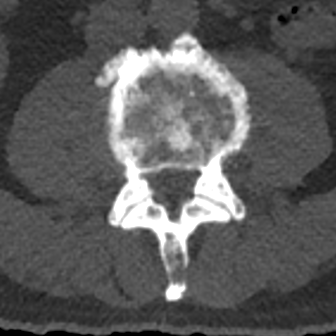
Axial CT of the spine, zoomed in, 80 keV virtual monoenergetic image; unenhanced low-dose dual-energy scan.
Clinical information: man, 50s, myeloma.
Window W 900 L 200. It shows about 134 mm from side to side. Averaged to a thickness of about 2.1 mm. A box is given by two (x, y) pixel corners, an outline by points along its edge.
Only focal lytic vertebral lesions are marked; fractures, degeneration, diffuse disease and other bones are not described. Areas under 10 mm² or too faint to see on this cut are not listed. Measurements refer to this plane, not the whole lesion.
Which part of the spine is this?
Lumbar spine.
The slice cuts parts of L3 and L4.
L4 lies at (96, 40)-(250, 226).
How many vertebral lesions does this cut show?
Two focal lytic lesions.
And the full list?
- Focal lytic lesion, 6 x 4 mm, at (173, 264)-(182, 279).
- Focal lytic lesion, 20 x 11 mm, seen as 3 separate areas, of which the first was measured, outline (198, 97) (214, 97) (217, 99) (226, 97) (229, 100) (231, 107) (229, 109) (220, 109) (221, 113) (230, 113) (234, 117) (232, 127) (226, 139) (223, 140) (214, 129) (214, 118) (206, 104) (197, 100), outline (155, 142) (166, 142) (172, 152) (172, 157) (160, 160) (155, 155) (148, 162) (143, 162) (142, 160) (147, 148) and (192, 123)-(210, 153).